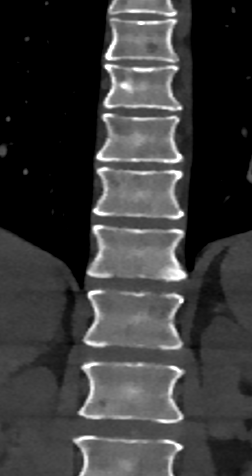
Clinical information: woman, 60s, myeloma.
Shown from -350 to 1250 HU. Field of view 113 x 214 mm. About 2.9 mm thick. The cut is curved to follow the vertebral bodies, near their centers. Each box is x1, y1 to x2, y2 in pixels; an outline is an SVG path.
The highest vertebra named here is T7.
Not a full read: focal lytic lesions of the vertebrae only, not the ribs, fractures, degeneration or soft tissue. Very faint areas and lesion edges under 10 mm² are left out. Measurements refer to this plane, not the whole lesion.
Coronal CT reformat of the spine, monoenergetic 40 keV image; low-dose, no contrast.
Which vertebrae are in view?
Vertebrae in view: T7 to L3.
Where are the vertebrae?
T7: x1=110 y1=0 x2=176 y2=15; T8: x1=105 y1=18 x2=176 y2=61; T9: x1=104 y1=65 x2=180 y2=110; T10: x1=97 y1=115 x2=180 y2=162; T11: x1=93 y1=167 x2=183 y2=218; T12: x1=87 y1=225 x2=185 y2=279; L1: x1=84 y1=290 x2=183 y2=349; L2: x1=79 y1=362 x2=182 y2=422; L3: x1=73 y1=436 x2=180 y2=475
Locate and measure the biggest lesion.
- Lytic lesion, 5 mm, at x1=147 y1=44 x2=158 y2=52.